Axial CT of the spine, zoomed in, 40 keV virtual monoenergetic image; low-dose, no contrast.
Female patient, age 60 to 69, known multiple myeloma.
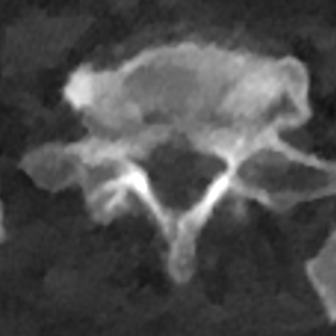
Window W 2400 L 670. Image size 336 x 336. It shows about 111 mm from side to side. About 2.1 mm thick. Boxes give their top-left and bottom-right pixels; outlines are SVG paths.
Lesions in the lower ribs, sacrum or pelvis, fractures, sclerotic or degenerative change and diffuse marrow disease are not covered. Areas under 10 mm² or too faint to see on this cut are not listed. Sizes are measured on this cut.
Lumbar spine.
The vertebra's cross-section is at x1=65 y1=39 x2=295 y2=218.
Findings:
No lytic lesion is recorded on this cut.